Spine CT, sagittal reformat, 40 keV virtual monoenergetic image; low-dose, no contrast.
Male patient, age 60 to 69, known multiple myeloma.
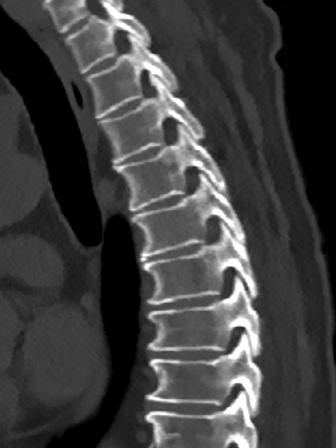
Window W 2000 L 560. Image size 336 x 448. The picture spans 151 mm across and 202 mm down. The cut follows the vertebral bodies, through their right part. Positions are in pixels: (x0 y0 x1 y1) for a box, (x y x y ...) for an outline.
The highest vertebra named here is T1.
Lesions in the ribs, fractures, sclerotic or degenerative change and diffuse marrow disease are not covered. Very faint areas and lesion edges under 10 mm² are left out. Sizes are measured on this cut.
Vertebrae in view: T1 to T10.
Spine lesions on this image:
| Label | Size on this cut | Position |
|---|---|---|
| lytic lesion | 0.8 x 0.4 cm | (190 260 200 276) |